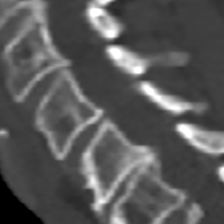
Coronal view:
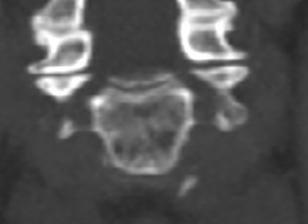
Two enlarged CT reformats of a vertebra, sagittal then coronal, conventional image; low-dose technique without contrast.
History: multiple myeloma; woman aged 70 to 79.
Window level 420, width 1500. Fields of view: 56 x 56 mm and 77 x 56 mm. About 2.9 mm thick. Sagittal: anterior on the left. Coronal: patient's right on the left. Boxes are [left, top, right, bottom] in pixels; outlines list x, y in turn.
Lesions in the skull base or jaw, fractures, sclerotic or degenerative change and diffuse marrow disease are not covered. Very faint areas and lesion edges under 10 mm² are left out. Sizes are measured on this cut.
Cervical spine.
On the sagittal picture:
6 by 5 mm lytic lesion, at [52, 117, 73, 135]. Partly visible lytic lesion, at [126, 202, 148, 223].
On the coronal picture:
Lytic lesion, 6 by 5 mm, at [150, 131, 175, 149].
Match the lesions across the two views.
The lesion at [52, 117, 73, 135] (sagittal) is the one at [150, 131, 175, 149] (coronal).